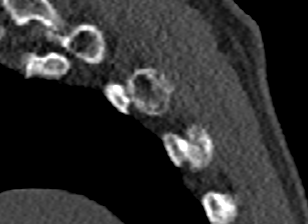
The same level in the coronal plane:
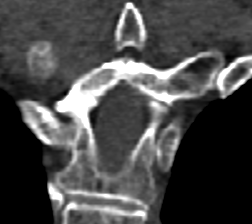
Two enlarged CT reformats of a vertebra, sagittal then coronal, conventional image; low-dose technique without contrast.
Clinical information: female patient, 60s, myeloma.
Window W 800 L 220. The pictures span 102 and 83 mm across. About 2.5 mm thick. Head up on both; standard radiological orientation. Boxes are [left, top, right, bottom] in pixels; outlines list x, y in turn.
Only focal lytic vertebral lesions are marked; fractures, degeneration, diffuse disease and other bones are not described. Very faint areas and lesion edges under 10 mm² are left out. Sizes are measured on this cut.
Region: thoracic spine.
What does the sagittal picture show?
Focal osteolytic lesion, 6 x 4 mm, at [77, 33, 91, 50]. 5 x 3 mm focal osteolytic lesion, at [137, 76, 148, 88].
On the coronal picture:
7 x 4 mm focal osteolytic lesion, at [190, 59, 211, 71].
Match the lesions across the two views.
Sagittal [137, 76, 148, 88] matches coronal [190, 59, 211, 71].